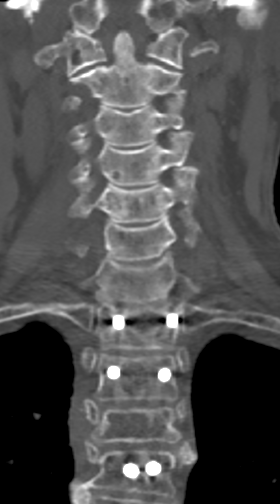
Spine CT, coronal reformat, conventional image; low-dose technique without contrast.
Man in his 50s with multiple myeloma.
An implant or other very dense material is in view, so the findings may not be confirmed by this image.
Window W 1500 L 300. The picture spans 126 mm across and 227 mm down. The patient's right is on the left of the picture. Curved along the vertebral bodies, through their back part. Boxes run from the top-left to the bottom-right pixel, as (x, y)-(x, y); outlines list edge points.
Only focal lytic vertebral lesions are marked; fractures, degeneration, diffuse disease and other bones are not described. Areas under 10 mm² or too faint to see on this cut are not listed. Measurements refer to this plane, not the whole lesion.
Levels shown: C1 to T5.
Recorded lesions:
[{"label": "focal lytic lesion", "size": "4 by 3 mm", "location": "(131, 201)-(138, 210)"},
{"label": "focal lytic lesion", "size": "8 by 3 mm", "location": "(128, 237)-(144, 244)"},
{"label": "focal lytic lesion", "size": "6 by 5 mm", "location": "(161, 267)-(173, 280)"},
{"label": "focal lytic lesion", "size": "24 by 10 mm", "location": "(113, 415)-(165, 437)", "density": "mean about 40 HU"}]